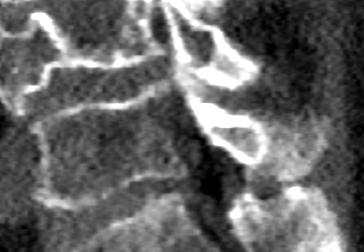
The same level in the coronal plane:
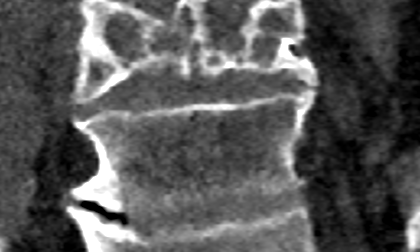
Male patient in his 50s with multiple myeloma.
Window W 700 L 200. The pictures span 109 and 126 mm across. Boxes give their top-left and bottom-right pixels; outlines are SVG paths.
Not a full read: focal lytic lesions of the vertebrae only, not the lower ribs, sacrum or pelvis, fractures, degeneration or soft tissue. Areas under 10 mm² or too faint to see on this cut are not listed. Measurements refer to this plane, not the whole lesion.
Sagittal and coronal CT close-ups of one vertebra, conventional image; low-dose, no contrast.
Lumbar spine.
Centered on L5. Also in view: L3 and L4.
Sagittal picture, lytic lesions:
- 0.9 x 0.6 cm focal lytic lesion, at x1=28 y1=34 x2=50 y2=60.
- 1.3 x 0.6 cm focal lytic lesion, outline M184 25L189 26L192 31H203L209 35L212 47L208 60L200 57L196 43L184 35L181 29Z.
- 1.0 x 0.7 cm focal lytic lesion, at x1=99 y1=122 x2=131 y2=144.
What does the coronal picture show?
1.6 x 1.3 cm focal lytic lesion, in 3 parts (size of the first), outline M186 12L193 21L192 29L187 35L199 46L197 59L194 61L188 50L182 53L165 49L153 51L151 47L160 39L159 34L183 32L177 21Z, x1=106 y1=16 x2=137 y2=51 and x1=93 y1=65 x2=101 y2=79.
0.8 x 0.6 cm focal lytic lesion, at x1=252 y1=36 x2=277 y2=55.
0.9 x 0.6 cm focal lytic lesion, at x1=259 y1=10 x2=287 y2=29.
0.7 x 0.5 cm focal lytic lesion, at x1=217 y1=122 x2=236 y2=143.
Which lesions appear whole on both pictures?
Sagittal x1=99 y1=122 x2=131 y2=144 matches coronal x1=217 y1=122 x2=236 y2=143; AP 10 mm, transverse 6 mm, craniocaudal 7 mm.